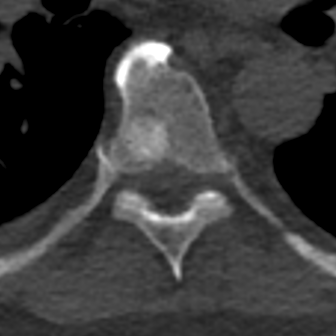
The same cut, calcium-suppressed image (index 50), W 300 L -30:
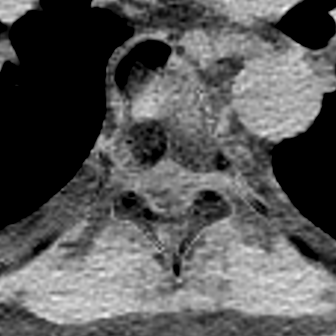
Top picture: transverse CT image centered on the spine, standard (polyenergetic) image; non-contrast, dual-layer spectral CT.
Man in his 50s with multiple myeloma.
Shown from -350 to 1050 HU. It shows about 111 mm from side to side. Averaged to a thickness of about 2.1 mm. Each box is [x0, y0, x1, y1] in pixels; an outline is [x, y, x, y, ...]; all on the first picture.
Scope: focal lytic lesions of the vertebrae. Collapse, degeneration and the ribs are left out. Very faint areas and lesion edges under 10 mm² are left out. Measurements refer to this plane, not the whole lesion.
Region: thoracic spine.
The slice cuts parts of T6 and T7.
T6 lies at [111, 43, 231, 276].
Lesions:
Focal osteolytic lesion, 8 x 5 mm, at [132, 102, 154, 116].
Summary: one focal osteolytic lesion.